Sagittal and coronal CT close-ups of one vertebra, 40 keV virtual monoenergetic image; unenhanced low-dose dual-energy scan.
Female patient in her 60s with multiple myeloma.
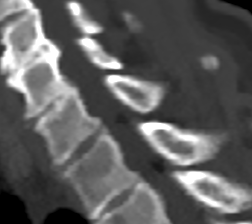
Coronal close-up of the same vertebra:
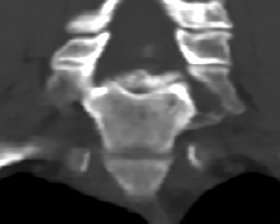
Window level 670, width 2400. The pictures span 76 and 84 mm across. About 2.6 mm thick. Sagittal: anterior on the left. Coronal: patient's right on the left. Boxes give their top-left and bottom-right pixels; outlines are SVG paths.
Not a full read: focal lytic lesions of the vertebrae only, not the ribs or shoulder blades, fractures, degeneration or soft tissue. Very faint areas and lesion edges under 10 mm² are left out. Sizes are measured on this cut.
Region: cervical and thoracic spine.
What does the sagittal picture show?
No lytic lesion was outlined on this cut.
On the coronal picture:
No focal lytic lesion is marked on this image.